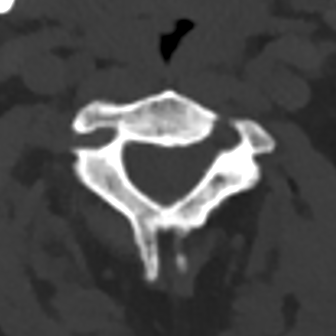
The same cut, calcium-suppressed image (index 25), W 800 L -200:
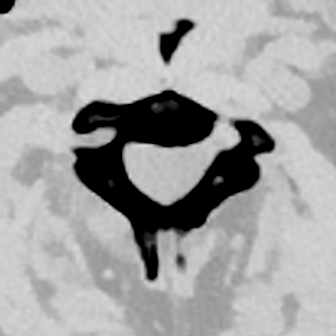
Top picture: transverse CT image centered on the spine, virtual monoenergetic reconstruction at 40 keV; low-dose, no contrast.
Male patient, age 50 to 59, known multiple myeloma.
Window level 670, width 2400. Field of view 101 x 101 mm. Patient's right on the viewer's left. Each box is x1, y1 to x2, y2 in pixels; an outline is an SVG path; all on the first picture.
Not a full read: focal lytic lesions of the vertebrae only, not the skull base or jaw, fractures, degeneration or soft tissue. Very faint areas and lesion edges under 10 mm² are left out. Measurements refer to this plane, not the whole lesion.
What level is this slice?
This is C2.
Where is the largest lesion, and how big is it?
No lytic lesion is recorded on this cut.